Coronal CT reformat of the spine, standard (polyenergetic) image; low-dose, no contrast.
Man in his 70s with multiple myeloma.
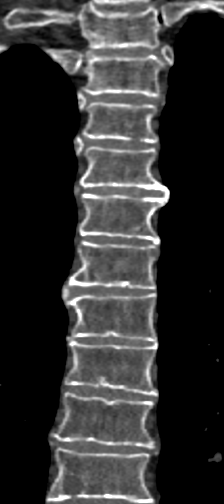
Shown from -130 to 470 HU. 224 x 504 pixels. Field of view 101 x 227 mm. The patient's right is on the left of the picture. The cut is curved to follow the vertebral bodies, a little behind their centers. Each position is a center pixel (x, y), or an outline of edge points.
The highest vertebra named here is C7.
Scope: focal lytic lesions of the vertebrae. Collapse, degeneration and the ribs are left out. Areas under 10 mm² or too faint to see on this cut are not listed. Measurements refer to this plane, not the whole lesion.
The image shows C7 to T10.
Spine lesions on this image:
- 10 mm osteolytic lesion, at center (73, 484); about 40 HU inside.